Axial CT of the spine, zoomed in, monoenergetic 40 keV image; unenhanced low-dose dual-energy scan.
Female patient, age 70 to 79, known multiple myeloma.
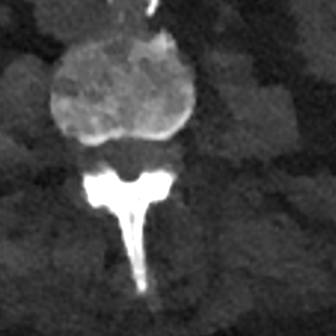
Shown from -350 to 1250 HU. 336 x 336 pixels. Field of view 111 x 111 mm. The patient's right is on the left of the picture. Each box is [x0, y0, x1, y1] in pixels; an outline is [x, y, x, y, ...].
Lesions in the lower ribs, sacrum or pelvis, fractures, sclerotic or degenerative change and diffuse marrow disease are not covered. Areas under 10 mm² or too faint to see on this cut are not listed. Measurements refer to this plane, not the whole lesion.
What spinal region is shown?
The slice lies in the lumbar spine.
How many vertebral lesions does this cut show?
Two osteolytic lesions.
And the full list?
10 x 7 mm osteolytic lesion, at [54, 75, 82, 98].
8 x 5 mm osteolytic lesion, at [104, 38, 128, 53].